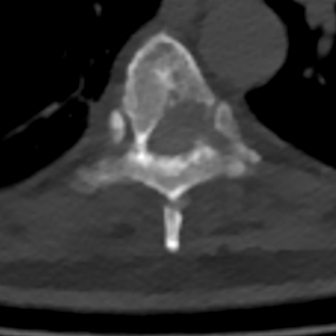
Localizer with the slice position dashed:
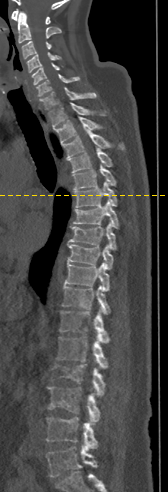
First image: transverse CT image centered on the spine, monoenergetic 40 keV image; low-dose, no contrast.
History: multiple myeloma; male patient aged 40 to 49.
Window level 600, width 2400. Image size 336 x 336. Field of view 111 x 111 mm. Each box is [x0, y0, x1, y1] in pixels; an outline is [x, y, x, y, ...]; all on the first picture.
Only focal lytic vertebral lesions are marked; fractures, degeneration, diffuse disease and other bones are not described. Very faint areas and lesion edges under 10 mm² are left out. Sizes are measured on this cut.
Levels in the slice: T5 and T6.
The vertebra's cross-section is at [81, 34, 249, 199].
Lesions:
- Osteolytic lesion, 9 by 4 mm, at [147, 43, 169, 60].
- Osteolytic lesion, 14 by 6 mm, at [164, 100, 207, 118].